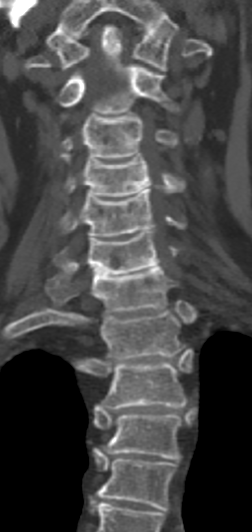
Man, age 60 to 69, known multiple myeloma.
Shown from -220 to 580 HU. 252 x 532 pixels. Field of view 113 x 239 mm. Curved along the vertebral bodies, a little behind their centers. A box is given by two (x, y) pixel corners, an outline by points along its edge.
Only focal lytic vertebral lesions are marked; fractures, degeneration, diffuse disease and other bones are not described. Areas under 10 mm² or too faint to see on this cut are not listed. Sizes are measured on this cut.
Coronal reconstruction of a spine CT, virtual monoenergetic reconstruction at 120 keV; unenhanced low-dose dual-energy scan.
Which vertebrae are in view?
The image shows C1 to T5.
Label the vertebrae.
C1: (25, 15)-(213, 70); C2: (56, 25)-(177, 113); C3: (60, 113)-(177, 157); C4: (62, 154)-(183, 196); C5: (60, 185)-(185, 236); C6: (53, 231)-(176, 274); C7: (45, 266)-(175, 311); T1: (101, 312)-(182, 359); T2: (103, 363)-(186, 409); T3: (105, 414)-(180, 460); T4: (97, 458)-(176, 509); T5: (96, 503)-(163, 531)
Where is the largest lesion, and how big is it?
13 x 7 mm osteolytic lesion, outline (150, 470) (161, 475) (161, 495) (159, 497) (154, 496) (147, 488) (147, 477).
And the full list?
- 6 x 5 mm osteolytic lesion, at (110, 255)-(122, 267).
- 13 x 7 mm osteolytic lesion, outline (150, 470) (161, 475) (161, 495) (159, 497) (154, 496) (147, 488) (147, 477).